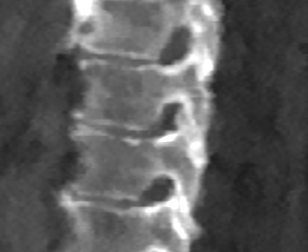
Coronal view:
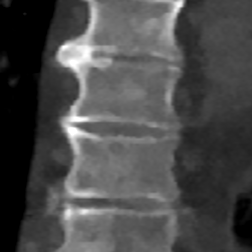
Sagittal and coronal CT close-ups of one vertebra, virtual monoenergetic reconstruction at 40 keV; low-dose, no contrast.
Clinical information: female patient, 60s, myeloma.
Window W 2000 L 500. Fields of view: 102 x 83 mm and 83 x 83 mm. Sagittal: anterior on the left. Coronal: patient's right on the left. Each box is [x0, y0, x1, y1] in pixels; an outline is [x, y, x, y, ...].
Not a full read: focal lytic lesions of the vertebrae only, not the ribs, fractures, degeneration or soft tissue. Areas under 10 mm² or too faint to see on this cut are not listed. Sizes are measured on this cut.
The pictures show the thoracic spine.
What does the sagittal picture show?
1.1 x 0.6 cm osteolytic lesion, outline [137, 10, 149, 12, 150, 23, 158, 25, 159, 28, 154, 30, 151, 25, 134, 28, 129, 17, 133, 16].
1.4 x 0.6 cm osteolytic lesion, outline [103, 81, 139, 82, 141, 84, 140, 96, 112, 98, 111, 93, 101, 85].
1.2 x 0.9 cm osteolytic lesion, outline [106, 212, 117, 216, 126, 226, 124, 232, 118, 228, 111, 232, 109, 235, 116, 236, 116, 238, 95, 237, 92, 224, 94, 222, 104, 223].
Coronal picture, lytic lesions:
- 1.1 x 0.5 cm osteolytic lesion, outline [162, 215, 167, 216, 167, 222, 162, 231, 145, 240, 143, 235, 150, 228, 151, 222].
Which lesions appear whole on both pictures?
Sagittal [92, 212, 126, 238] matches coronal [143, 215, 167, 240]; AP 11 mm, transverse 8 mm, craniocaudal 9 mm.